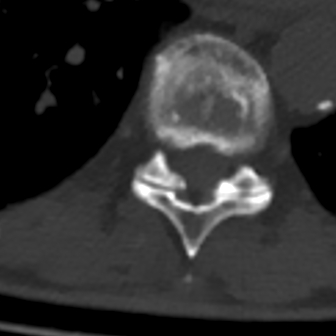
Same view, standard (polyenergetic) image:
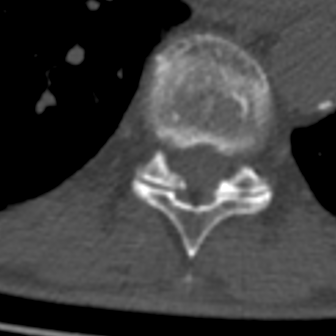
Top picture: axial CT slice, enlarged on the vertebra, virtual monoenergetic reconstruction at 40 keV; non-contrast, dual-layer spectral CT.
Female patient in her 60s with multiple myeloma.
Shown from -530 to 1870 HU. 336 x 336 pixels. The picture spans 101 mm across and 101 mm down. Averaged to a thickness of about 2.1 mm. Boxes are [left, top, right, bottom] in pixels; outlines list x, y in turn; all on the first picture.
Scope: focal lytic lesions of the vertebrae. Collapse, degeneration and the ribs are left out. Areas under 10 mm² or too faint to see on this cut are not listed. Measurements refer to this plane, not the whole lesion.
The slice lies in the thoracic spine.
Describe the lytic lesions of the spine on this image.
- Lytic lesion, 0.5 x 0.4 cm, at [187, 220, 199, 235].